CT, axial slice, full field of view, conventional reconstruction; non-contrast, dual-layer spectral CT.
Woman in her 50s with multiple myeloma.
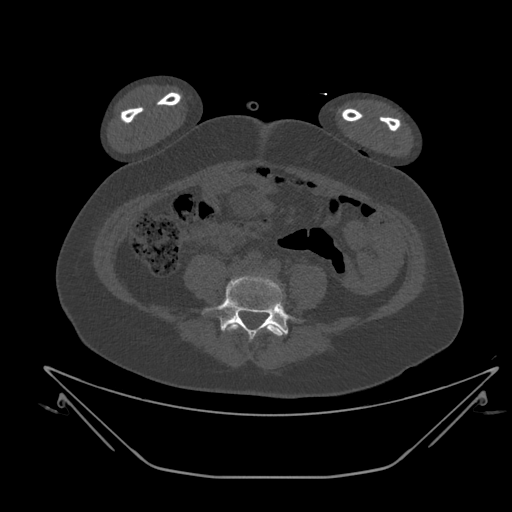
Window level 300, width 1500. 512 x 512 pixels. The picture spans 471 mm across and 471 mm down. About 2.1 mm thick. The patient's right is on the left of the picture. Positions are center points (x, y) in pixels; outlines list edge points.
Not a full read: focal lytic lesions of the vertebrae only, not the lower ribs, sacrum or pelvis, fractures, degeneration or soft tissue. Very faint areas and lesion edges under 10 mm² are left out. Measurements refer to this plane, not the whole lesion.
Lumbar spine.
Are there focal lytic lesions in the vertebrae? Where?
No lytic lesion was outlined on this cut.